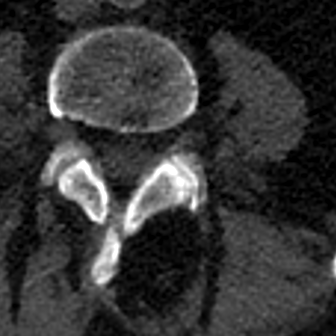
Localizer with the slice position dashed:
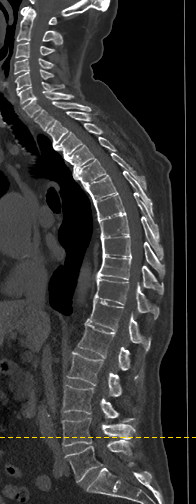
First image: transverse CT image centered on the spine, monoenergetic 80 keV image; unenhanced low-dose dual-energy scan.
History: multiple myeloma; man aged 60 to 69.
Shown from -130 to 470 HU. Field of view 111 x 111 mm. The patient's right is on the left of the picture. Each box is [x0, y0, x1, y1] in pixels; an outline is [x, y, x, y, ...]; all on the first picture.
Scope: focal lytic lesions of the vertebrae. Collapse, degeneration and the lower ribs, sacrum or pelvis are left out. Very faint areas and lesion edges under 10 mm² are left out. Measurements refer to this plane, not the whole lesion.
Levels in the slice: L4 and L5.
The vertebra's cross-section is at [47, 26, 197, 285].
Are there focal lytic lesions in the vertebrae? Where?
No lytic lesion was outlined on this cut.